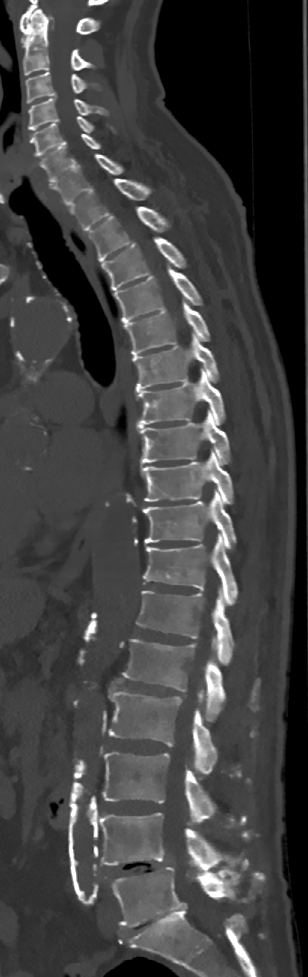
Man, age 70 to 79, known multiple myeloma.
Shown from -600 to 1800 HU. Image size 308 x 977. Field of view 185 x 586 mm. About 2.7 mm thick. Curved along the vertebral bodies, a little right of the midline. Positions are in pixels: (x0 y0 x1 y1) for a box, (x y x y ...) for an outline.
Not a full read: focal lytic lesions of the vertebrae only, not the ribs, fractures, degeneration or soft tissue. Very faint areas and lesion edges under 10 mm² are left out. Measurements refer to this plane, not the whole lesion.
Sagittal CT reformat of the spine, virtual monoenergetic reconstruction at 40 keV; non-contrast, dual-layer spectral CT.
Vertebrae in view: C1 to L5.
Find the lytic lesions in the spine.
No lytic lesion was outlined on this cut.